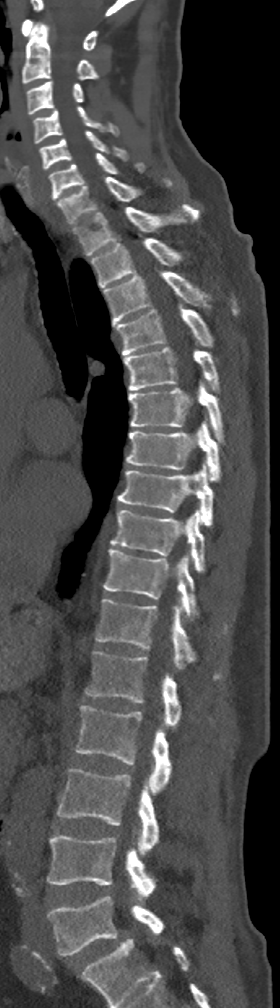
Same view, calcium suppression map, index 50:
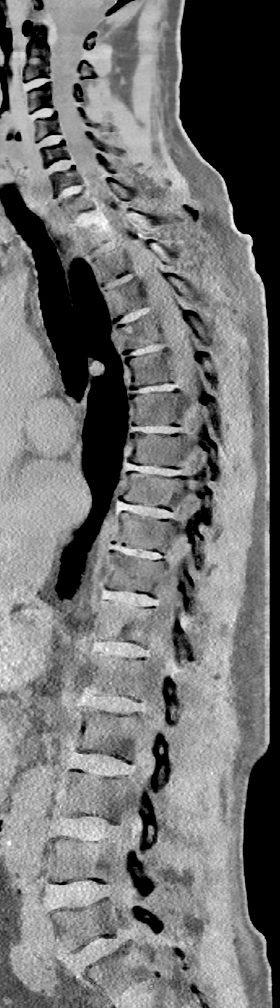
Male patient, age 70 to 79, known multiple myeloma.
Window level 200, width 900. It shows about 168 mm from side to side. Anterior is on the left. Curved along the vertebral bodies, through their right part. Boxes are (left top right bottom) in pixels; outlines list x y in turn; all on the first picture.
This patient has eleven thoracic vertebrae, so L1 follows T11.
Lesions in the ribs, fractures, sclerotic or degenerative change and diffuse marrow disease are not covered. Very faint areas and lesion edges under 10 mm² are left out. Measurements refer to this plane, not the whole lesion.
First image: sagittal CT reformat of the spine, 80 keV virtual monoenergetic image; low-dose technique without contrast.
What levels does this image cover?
Levels shown: C1 to L5.
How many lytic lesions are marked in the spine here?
Four focal lytic lesions.
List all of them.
Focal lytic lesion, 4 x 3 mm, at (31 59 37 63).
Focal lytic lesion, 8 x 5 mm, at (88 223 101 231).
Focal lytic lesion, 5 x 3 mm, at (125 327 132 332).
Focal lytic lesion, 6 x 4 mm, at (128 718 135 727).